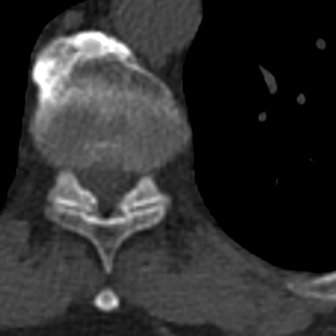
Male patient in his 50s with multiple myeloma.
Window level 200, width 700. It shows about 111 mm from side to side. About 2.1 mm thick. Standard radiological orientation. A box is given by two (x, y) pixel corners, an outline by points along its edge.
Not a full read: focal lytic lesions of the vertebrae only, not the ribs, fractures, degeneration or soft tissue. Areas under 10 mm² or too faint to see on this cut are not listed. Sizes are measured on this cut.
Axial CT of the spine, zoomed in, 120 keV virtual monoenergetic image; low-dose, no contrast.
Thoracic spine.
Vertebra: (34, 32)-(177, 208).
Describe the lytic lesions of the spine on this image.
Osteolytic lesion, 15 by 6 mm, at (74, 62)-(117, 81).
In all, one osteolytic lesion on this image.